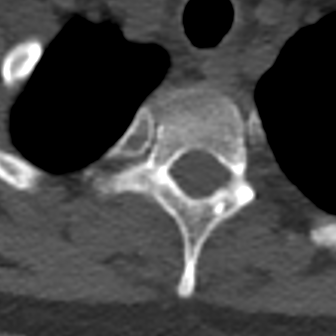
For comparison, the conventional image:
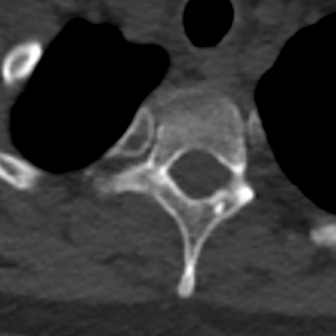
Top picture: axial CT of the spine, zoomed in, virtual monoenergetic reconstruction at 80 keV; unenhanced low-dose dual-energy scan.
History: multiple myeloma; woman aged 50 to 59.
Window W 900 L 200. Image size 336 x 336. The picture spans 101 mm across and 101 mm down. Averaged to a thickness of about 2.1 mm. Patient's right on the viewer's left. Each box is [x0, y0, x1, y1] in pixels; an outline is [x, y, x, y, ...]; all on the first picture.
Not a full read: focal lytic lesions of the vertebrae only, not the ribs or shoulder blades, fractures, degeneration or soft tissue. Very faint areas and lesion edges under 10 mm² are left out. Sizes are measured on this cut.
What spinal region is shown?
Thoracic spine.
This is T2.
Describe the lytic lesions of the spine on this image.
No lytic lesion is recorded on this cut.